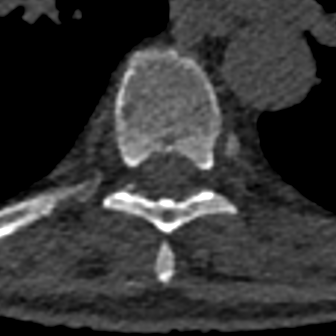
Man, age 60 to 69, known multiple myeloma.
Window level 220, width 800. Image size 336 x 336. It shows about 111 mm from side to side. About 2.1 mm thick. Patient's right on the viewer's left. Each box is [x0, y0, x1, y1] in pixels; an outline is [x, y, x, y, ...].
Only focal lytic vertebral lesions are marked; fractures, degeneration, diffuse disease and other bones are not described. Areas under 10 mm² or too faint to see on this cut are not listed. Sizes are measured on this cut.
Axial CT of the spine, zoomed in, conventional image; low-dose technique without contrast.
Region: thoracic spine.
The vertebra's cross-section is at [104, 51, 236, 231].
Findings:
No lytic lesion was outlined on this cut.